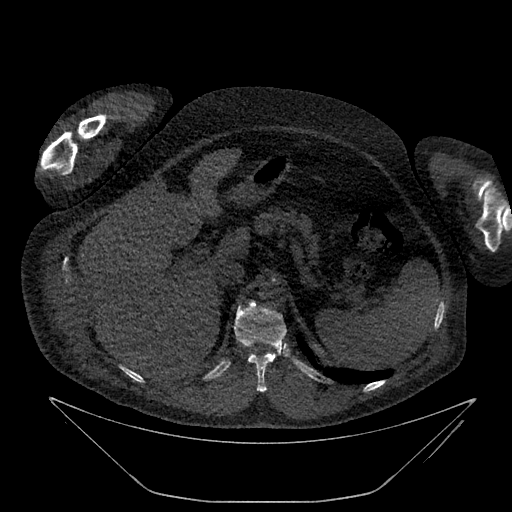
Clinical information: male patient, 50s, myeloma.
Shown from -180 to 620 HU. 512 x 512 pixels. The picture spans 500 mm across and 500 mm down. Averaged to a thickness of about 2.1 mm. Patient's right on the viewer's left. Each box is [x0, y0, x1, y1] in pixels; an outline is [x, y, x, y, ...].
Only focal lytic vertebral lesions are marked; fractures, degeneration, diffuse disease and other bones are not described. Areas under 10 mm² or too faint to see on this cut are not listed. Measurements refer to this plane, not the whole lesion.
CT, axial slice, full field of view, conventional image; low-dose, no contrast.
Thoracic spine.
This is T12.
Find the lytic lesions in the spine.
Lytic lesion, 0.5 x 0.3 cm, at [238, 328, 242, 330]. Lytic lesion, 3.0 x 0.9 cm, at [250, 319, 280, 327]; about 60 HU inside.
Summary: two lytic lesions. Largest: 3.0 x 0.9 cm.